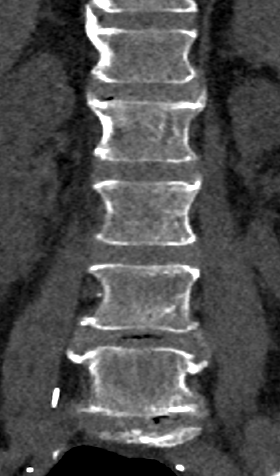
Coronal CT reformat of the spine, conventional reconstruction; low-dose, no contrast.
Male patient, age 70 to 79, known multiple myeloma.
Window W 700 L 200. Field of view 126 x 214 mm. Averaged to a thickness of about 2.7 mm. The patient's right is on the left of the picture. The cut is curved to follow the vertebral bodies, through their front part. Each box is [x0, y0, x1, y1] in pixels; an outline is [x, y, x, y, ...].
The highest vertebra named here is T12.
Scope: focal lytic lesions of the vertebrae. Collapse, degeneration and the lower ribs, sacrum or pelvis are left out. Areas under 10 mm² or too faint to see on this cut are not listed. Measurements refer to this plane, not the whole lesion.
The image shows T12 to L5.
Levels:
T12: [91, 0, 196, 12]; L1: [87, 16, 196, 83]; L2: [88, 98, 202, 162]; L3: [93, 180, 200, 244]; L4: [79, 264, 198, 331]; L5: [68, 346, 206, 415]
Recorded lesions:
Osteolytic lesion, 7 by 4 mm, at [113, 128, 122, 142].
In all, one osteolytic lesion on this image.